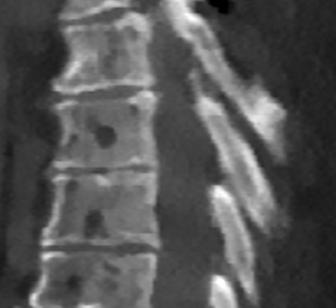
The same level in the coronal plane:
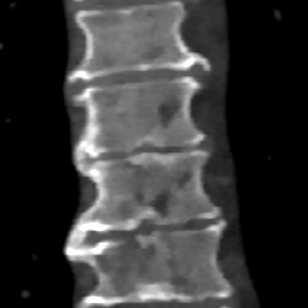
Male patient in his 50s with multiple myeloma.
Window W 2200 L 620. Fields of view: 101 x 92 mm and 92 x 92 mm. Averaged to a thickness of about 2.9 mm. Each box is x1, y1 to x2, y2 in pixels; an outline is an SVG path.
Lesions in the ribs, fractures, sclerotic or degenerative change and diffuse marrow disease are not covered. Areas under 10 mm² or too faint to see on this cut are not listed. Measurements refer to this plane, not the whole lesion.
Two enlarged CT reformats of a vertebra, sagittal then coronal, 40 keV virtual monoenergetic image; non-contrast, dual-layer spectral CT.
Region: thoracic spine.
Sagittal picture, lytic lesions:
- 14 x 4 mm focal lytic lesion, outline M108 32L119 38L116 59L110 62L115 76H105L102 72L103 59L110 53Z.
- 11 x 6 mm focal lytic lesion, at x1=88 y1=115 x2=116 y2=148.
- 5 x 3 mm focal lytic lesion, at x1=65 y1=180 x2=77 y2=192.
- 9 x 6 mm focal lytic lesion, at x1=85 y1=209 x2=106 y2=238.
- Partly shown focal lytic lesion, outline M73 274L80 278V296L74 307H63L64 300L53 298L51 294L64 291L65 283Z.
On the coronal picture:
6 x 3 mm focal lytic lesion, at x1=145 y1=47 x2=163 y2=58.
9 x 5 mm focal lytic lesion, at x1=158 y1=99 x2=180 y2=125.
8 x 5 mm focal lytic lesion, at x1=151 y1=189 x2=171 y2=215.
5 x 4 mm focal lytic lesion, at x1=177 y1=171 x2=189 y2=185.
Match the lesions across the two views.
Sagittal x1=102 y1=32 x2=119 y2=76 matches coronal x1=145 y1=47 x2=163 y2=58; AP 5 mm, transverse 6 mm, craniocaudal 13 mm.
The lesion at x1=88 y1=115 x2=116 y2=148 (sagittal) is the one at x1=158 y1=99 x2=180 y2=125 (coronal): 8 mm front to back, 7 mm side to side, 10 mm tall.
The lesion at x1=85 y1=209 x2=106 y2=238 (sagittal) is the one at x1=151 y1=189 x2=171 y2=215 (coronal): 6 mm front to back, 6 mm side to side, 9 mm tall.